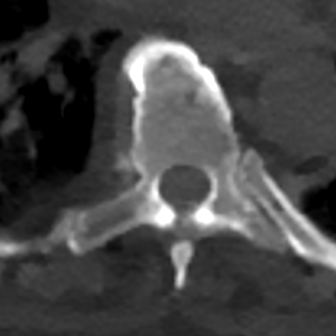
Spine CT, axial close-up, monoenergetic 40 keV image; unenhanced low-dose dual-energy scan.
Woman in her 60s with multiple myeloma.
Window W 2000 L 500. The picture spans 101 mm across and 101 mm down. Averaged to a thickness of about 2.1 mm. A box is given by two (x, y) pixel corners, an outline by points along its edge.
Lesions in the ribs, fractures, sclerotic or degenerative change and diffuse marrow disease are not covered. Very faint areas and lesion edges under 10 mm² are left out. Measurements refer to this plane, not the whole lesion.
Thoracic spine.
The slice cuts parts of T6 and T7.
T7 lies at (67, 39)-(284, 252).
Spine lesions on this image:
[{"label": "focal lytic lesion", "size": "0.9 x 0.6 cm", "location": "(201, 133)-(229, 154)"}]